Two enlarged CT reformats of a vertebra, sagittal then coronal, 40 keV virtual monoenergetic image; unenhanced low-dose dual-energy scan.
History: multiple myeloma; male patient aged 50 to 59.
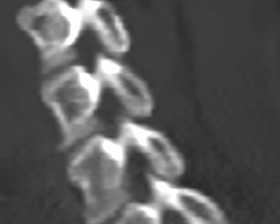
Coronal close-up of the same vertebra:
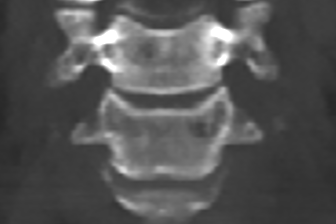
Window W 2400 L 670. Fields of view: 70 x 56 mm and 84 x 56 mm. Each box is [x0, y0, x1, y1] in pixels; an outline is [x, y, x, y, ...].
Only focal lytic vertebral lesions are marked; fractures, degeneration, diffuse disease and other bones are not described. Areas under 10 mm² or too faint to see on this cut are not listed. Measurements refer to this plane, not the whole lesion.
Region: cervical spine.
The pictures are centered on C5. Neighbors in view: C4, C6 and C7.
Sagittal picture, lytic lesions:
[{"label": "lytic lesion", "size": "5 by 4 mm", "location": "[63, 100, 77, 116]"}]
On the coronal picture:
[{"label": "lytic lesion", "size": "7 by 4 mm", "location": "[189, 121, 217, 136]"}]
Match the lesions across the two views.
The lesion at [63, 100, 77, 116] (sagittal) is the one at [189, 121, 217, 136] (coronal): 4 mm front to back, 7 mm side to side, 4 mm tall.